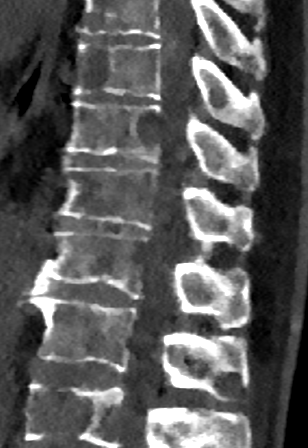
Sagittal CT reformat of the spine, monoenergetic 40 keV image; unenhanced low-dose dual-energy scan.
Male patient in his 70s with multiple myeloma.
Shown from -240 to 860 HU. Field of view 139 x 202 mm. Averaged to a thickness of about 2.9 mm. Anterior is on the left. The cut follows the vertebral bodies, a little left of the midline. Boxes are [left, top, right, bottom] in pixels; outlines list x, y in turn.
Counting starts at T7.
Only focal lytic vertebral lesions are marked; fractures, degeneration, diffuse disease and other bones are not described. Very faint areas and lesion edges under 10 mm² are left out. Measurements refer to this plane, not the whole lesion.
The image shows T7 to L2.
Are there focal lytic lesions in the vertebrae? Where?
Osteolytic lesion, partly visible, outline [95, 0, 107, 0, 109, 2, 109, 5, 103, 10, 104, 19, 103, 23, 100, 25, 97, 23, 91, 25, 89, 22, 91, 14, 99, 12]. 20 by 12 mm osteolytic lesion, outline [89, 49, 103, 49, 107, 52, 107, 79, 100, 90, 84, 87, 84, 78, 82, 74, 89, 67, 89, 57, 91, 55]. Osteolytic lesion, 5 by 2 mm, at [80, 109, 85, 120]. 16 by 10 mm osteolytic lesion, outline [145, 113, 154, 113, 157, 116, 157, 142, 152, 148, 145, 146, 145, 144, 141, 142, 136, 130, 136, 124, 139, 117]. 17 by 12 mm osteolytic lesion, outline [72, 172, 89, 172, 90, 178, 100, 184, 94, 192, 94, 201, 89, 201, 83, 205, 78, 204, 78, 196, 82, 194, 84, 189, 84, 181, 73, 177, 71, 175]. 12 by 8 mm osteolytic lesion, outline [109, 252, 114, 257, 111, 270, 109, 272, 105, 270, 99, 273, 93, 273, 93, 268, 97, 264, 97, 258]. Osteolytic lesion, 12 by 10 mm, outline [228, 373, 237, 373, 240, 377, 242, 387, 236, 393, 223, 394, 219, 391, 215, 383, 218, 377, 224, 377]. 30 by 21 mm osteolytic lesion, seen as 2 separate areas, of which the first was measured, outline [50, 389, 71, 391, 76, 396, 87, 397, 92, 401, 90, 422, 81, 433, 68, 436, 62, 432, 32, 430, 34, 423, 30, 410, 34, 404, 34, 394, 37, 392, 41, 395] and outline [111, 406, 114, 407, 112, 415, 116, 420, 118, 435, 114, 440, 105, 440, 98, 432, 100, 427, 99, 422, 104, 415, 104, 410].
In all, eight osteolytic lesions on this image.